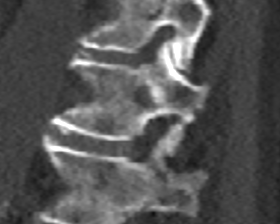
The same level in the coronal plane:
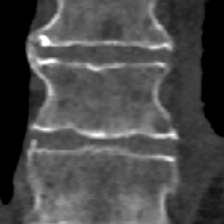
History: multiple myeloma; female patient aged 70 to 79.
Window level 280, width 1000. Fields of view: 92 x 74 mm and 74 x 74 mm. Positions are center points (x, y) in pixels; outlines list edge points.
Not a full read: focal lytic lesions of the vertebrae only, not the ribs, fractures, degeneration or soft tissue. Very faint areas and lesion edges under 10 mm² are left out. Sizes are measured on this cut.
Spine CT, one level in sagittal and coronal reformats, standard (polyenergetic) image; low-dose, no contrast.
Region: thoracic spine.
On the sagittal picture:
6 by 5 mm focal lytic lesion, at center (105, 126).
8 by 6 mm focal lytic lesion, outline (139, 86) (144, 86) (148, 91) (152, 106) (139, 107) (136, 102) (132, 101) (131, 94).
5 by 4 mm focal lytic lesion, at center (101, 181).
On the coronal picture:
8 by 7 mm focal lytic lesion, outline (106, 19) (114, 19) (117, 24) (121, 25) (121, 36) (117, 40) (103, 40) (99, 34) (102, 22); attenuation near 20 HU.
7 by 4 mm focal lytic lesion, at center (141, 96).
6 by 5 mm focal lytic lesion, at center (161, 125).
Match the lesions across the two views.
The lesion at center (105, 126) (sagittal) is the one at center (161, 125) (coronal): 6 mm front to back, 6 mm side to side, 5 mm tall.